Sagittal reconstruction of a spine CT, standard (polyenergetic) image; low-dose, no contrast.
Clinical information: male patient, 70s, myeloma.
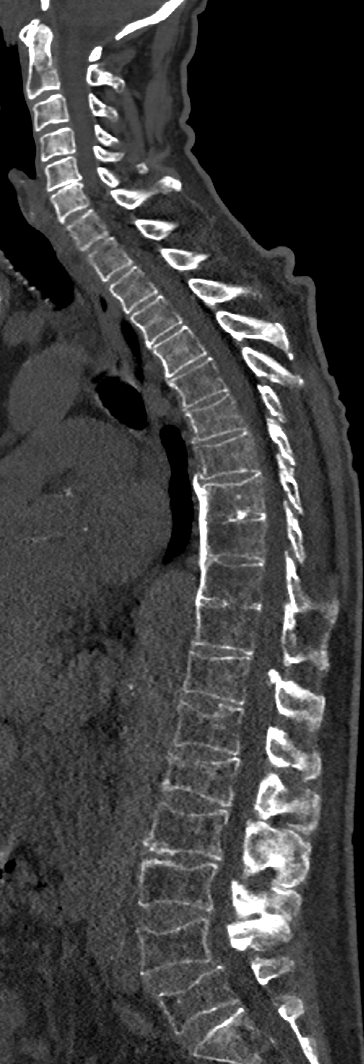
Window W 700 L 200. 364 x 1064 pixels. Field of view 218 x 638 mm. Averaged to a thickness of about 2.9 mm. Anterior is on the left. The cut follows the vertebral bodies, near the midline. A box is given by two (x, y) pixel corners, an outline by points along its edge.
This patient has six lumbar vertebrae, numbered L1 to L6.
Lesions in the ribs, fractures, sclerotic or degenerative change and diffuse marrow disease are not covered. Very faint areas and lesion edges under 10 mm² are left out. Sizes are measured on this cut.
Vertebrae in view: C1 to L6.
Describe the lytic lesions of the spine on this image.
[{"label": "osteolytic lesion", "size": "15 x 7 mm", "location": "(30, 65)-(41, 89)"},
{"label": "osteolytic lesion", "size": "10 x 2 mm", "location": "(44, 138)-(47, 154)"},
{"label": "osteolytic lesion", "size": "6 x 4 mm", "location": "(50, 168)-(57, 175)"},
{"label": "osteolytic lesion", "size": "5 x 3 mm", "location": "(60, 208)-(67, 214)"},
{"label": "osteolytic lesion", "size": "6 x 3 mm", "location": "(94, 225)-(101, 232)"},
{"label": "osteolytic lesion", "size": "8 x 5 mm", "location": "(212, 455)-(222, 465)"},
{"label": "osteolytic lesion", "size": "13 x 9 mm", "location": "(212, 489)-(227, 510)"},
{"label": "osteolytic lesion", "size": "25 x 18 mm", "location": "seen as 2 separate areas, of which the first was measured, outline (212, 564) (229, 568) (232, 571) (233, 576) (237, 576) (240, 573) (244, 573) (246, 575) (241, 579) (237, 577) (229, 579) (232, 587) (236, 587) (240, 590) (236, 595) (230, 593) (225, 588) (215, 590) (212, 593) (209, 591) (208, 585) (211, 580) (207, 579) (207, 573) and outline (211, 523) (220, 523) (224, 525) (232, 523) (235, 526) (236, 532) (232, 540) (232, 547) (228, 549) (224, 548) (219, 553) (215, 553) (213, 551) (208, 543) (208, 534) (210, 531) (209, 524)"},
{"label": "osteolytic lesion", "size": "11 x 7 mm", "location": "(220, 609)-(236, 624)"},
{"label": "osteolytic lesion", "size": "12 x 9 mm", "location": "(233, 636)-(251, 650)"},
{"label": "osteolytic lesion", "size": "13 x 9 mm", "location": "(192, 666)-(211, 682)"},
{"label": "osteolytic lesion", "size": "5 x 3 mm", "location": "(182, 720)-(189, 725)"},
{"label": "osteolytic lesion", "size": "25 x 19 mm", "location": "seen as 2 separate areas, of which the first was measured, outline (156, 867) (166, 867) (171, 871) (174, 871) (175, 873) (171, 879) (174, 879) (175, 886) (170, 892) (170, 897) (160, 896) (158, 899) (155, 898) (151, 901) (147, 901) (145, 900) (145, 897) (149, 892) (145, 889) (146, 886) (143, 883) (146, 874) (149, 872) (148, 870) (150, 868) (155, 869) and outline (194, 870) (204, 872) (200, 873) (203, 878) (201, 888) (205, 890) (204, 893) (207, 896) (207, 900) (204, 901) (199, 898) (193, 901) (186, 895) (186, 891) (192, 891) (195, 888) (194, 885) (188, 885) (188, 877) (190, 872)"},
{"label": "osteolytic lesion", "size": "10 x 6 mm", "location": "(158, 936)-(170, 950)"},
{"label": "osteolytic lesion", "size": "19 x 10 mm", "location": "outline (193, 929) (200, 930) (199, 934) (201, 940) (199, 943) (202, 945) (205, 957) (202, 959) (193, 959) (192, 953) (190, 952) (192, 949) (187, 946) (189, 943) (186, 940) (188, 938) (188, 935) (185, 933) (191, 932)"},
{"label": "osteolytic lesion", "size": "11 x 7 mm", "location": "seen as 2 separate areas, of which the first was measured, (164, 996)-(175, 1013) and (174, 1014)-(186, 1023)"},
{"label": "osteolytic lesion", "size": "15 x 10 mm", "location": "(209, 981)-(228, 1002)"}]